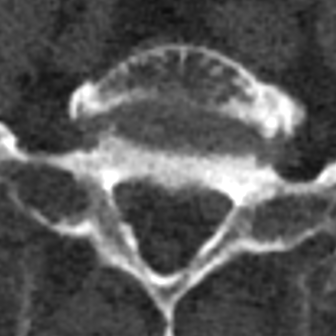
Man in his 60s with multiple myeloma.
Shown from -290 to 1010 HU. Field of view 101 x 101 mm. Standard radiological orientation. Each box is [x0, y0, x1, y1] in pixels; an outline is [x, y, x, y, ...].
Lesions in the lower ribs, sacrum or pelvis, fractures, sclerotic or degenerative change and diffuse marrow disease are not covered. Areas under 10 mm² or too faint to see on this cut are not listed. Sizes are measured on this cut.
Axial CT of the spine, zoomed in, conventional reconstruction; non-contrast, dual-layer spectral CT.
The slice lies in the lumbar spine.
The vertebra's cross-section is at [70, 43, 303, 137].
Recorded lesions:
Osteolytic lesion, 11 mm, seen as 3 separate areas, of which the first was measured, [179, 53, 206, 88], [167, 53, 176, 71] and [136, 66, 152, 75]; about 20 HU inside.